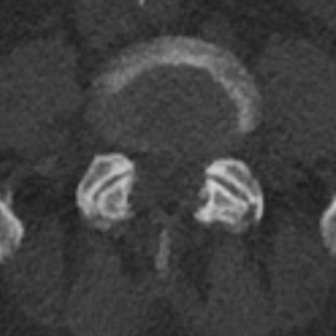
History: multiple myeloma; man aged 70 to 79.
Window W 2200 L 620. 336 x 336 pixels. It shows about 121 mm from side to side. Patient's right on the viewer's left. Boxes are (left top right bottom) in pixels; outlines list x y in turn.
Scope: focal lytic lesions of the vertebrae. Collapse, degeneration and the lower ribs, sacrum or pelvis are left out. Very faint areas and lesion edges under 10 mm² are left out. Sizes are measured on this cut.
Transverse CT image centered on the spine, conventional image; unenhanced low-dose dual-energy scan.
Lumbar spine.
Lesions:
No lytic lesion is recorded on this cut.